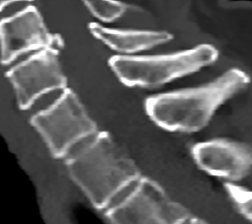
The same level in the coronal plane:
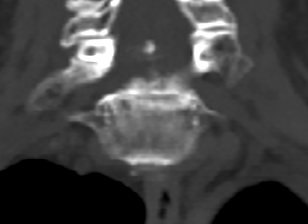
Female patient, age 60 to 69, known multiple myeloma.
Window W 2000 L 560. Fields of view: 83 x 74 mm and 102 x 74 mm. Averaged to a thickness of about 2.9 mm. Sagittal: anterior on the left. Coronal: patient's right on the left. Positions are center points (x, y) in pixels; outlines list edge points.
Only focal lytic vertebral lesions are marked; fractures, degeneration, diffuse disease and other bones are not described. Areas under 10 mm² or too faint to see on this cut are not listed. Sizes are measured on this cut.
Spine CT, one level in sagittal and coronal reformats, 40 keV virtual monoenergetic image; low-dose technique without contrast.
Cervical and thoracic spine.
Centered on C7. Neighbors in view: C4, C5, C6, T1, T2 and T3.
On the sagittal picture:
Lytic lesion, 5 mm, at center (17, 42). Lytic lesion, partly shown, in 3 parts, center (127, 215), center (153, 192) and center (167, 208).
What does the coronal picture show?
No lytic lesion is recorded on this cut.